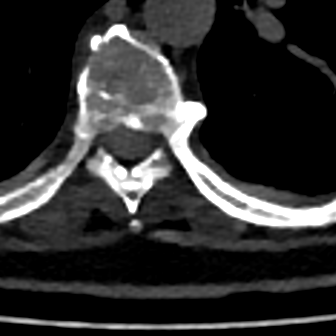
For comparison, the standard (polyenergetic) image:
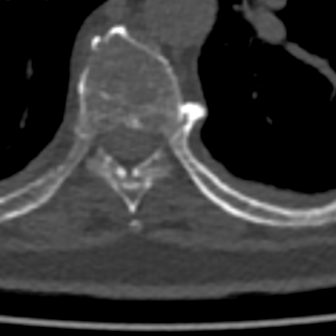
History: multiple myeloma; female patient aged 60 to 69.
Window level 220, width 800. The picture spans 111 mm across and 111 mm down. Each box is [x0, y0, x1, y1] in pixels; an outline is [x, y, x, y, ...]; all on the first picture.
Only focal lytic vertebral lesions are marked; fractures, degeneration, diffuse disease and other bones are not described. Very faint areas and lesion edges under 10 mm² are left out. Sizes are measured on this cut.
First image: spine CT, axial close-up, 40 keV virtual monoenergetic image; unenhanced low-dose dual-energy scan.
The slice lies in the thoracic spine.
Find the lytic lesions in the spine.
No lytic lesion was outlined on this cut.